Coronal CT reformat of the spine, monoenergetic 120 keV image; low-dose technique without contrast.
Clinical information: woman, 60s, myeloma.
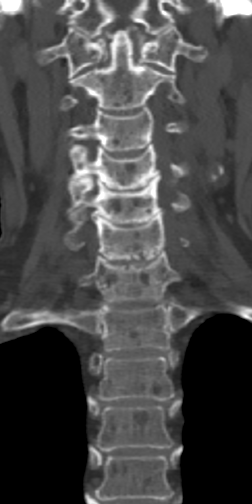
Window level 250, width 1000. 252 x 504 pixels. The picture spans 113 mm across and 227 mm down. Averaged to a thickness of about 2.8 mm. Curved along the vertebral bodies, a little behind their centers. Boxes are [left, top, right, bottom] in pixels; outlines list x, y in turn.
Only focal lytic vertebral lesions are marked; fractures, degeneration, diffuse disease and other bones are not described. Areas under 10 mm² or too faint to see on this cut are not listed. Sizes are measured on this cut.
The image shows C1 to T4.
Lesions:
Osteolytic lesion, 0.4 x 0.4 cm, at [125, 164, 134, 172]. Osteolytic lesion, 0.6 x 0.5 cm, at [111, 200, 121, 212]. Osteolytic lesion, 0.6 x 0.3 cm, at [97, 264, 105, 275]. 0.5 x 0.4 cm osteolytic lesion, at [107, 275, 116, 283]. 0.6 x 0.4 cm osteolytic lesion, at [140, 274, 148, 284]. Osteolytic lesion, 0.5 x 0.4 cm, at [152, 384, 161, 394]. 0.8 x 0.6 cm osteolytic lesion, at [133, 411, 148, 424].
Total: seven osteolytic lesions.